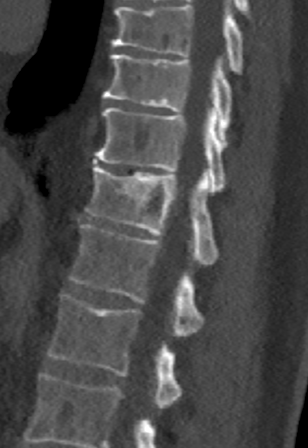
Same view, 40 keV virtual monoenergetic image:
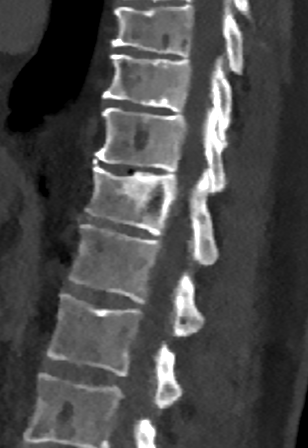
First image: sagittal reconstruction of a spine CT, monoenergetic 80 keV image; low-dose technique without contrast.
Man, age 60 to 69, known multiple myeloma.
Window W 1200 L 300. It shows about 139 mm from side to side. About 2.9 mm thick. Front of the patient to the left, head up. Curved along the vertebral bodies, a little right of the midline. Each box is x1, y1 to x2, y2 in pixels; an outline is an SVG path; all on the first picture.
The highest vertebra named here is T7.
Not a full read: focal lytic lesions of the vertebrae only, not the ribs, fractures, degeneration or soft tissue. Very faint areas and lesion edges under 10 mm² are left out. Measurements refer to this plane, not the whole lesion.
The image shows T7 to L2.
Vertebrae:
T7: x1=186 y1=0 x2=248 y2=15
T8: x1=112 y1=0 x2=244 y2=73
T9: x1=104 y1=54 x2=231 y2=138
T10: x1=95 y1=108 x2=224 y2=191
T11: x1=85 y1=166 x2=218 y2=264
T12: x1=69 y1=225 x2=202 y2=335
L1: x1=47 y1=294 x2=181 y2=407
L2: x1=23 y1=374 x2=156 y2=447
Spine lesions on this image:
- 6 by 3 mm lytic lesion, at x1=162 y1=34 x2=168 y2=47.
- 13 by 8 mm lytic lesion, at x1=120 y1=61 x2=139 y2=87.
- 12 by 6 mm lytic lesion, at x1=134 y1=126 x2=148 y2=151.
- 14 by 8 mm lytic lesion, outline M156 187L161 189V199L157 205V212L159 215L154 217L149 213L143 212L149 207L151 199L150 192Z.
- 4 by 3 mm lytic lesion, at x1=96 y1=244 x2=103 y2=251.
- 9 by 6 mm lytic lesion, at x1=58 y1=402 x2=72 y2=420.